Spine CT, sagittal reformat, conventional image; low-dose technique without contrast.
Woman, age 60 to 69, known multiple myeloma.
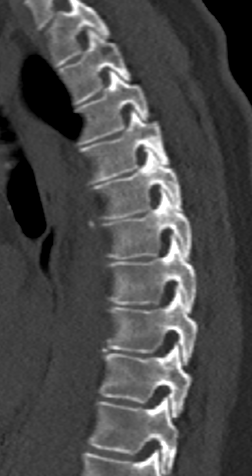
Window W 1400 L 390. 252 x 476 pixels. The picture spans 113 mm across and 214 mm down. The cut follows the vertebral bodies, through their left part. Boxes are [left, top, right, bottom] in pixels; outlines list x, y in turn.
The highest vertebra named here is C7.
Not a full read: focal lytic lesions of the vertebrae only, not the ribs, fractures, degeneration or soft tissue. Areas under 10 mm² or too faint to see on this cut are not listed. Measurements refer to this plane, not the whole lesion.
The image shows C7 to T11.
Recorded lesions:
No focal lytic lesion is marked on this image.